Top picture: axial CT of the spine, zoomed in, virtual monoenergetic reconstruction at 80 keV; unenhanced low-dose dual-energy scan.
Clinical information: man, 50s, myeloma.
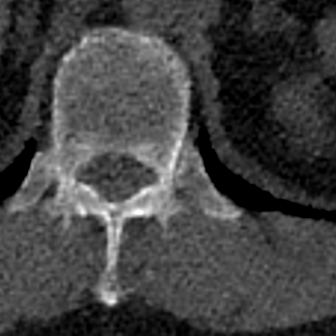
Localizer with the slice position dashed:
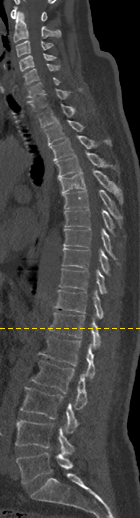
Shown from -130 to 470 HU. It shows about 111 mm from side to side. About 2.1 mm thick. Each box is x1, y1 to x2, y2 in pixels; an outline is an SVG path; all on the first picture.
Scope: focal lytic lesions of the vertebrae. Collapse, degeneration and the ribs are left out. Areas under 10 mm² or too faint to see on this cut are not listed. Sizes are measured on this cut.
The slice passes through T12.
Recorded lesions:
No lytic lesion was outlined on this cut.